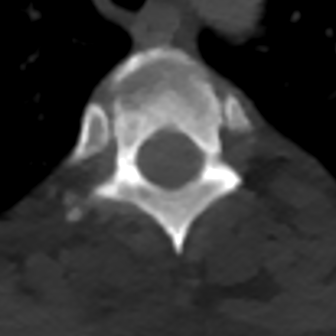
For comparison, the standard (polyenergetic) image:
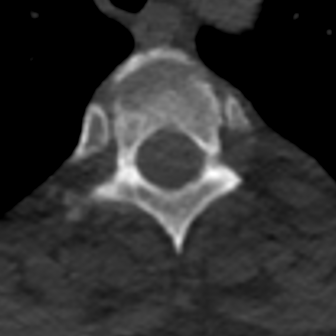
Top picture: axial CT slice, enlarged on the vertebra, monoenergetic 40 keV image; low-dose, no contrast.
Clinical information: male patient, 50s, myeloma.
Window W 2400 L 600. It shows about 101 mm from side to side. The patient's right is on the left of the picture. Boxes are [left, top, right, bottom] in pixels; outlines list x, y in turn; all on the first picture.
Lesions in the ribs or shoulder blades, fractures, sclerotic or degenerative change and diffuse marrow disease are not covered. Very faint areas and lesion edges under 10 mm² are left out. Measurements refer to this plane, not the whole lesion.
Region: thoracic spine.
The slice cuts parts of T2 and T3.
The vertebra's cross-section is at [66, 78, 240, 248].
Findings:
No focal lytic lesion is marked on this image.